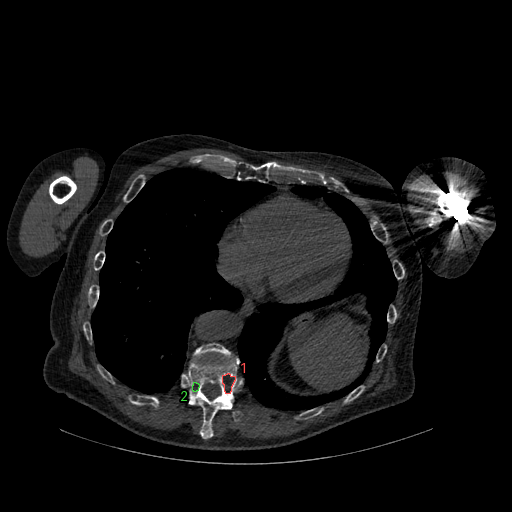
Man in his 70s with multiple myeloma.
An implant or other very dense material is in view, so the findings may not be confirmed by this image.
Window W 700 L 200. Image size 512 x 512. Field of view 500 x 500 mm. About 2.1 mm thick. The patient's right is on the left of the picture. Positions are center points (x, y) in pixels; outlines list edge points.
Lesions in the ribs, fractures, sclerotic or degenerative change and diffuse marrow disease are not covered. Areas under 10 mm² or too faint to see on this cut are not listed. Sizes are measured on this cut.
Transverse CT image of the body, conventional reconstruction; non-contrast, dual-layer spectral CT.
Thoracic spine.
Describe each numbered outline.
1. Focal lytic lesion, 18 x 12 mm, at center (228, 383).
2. Focal lytic lesion, 8 x 6 mm, at center (195, 386).